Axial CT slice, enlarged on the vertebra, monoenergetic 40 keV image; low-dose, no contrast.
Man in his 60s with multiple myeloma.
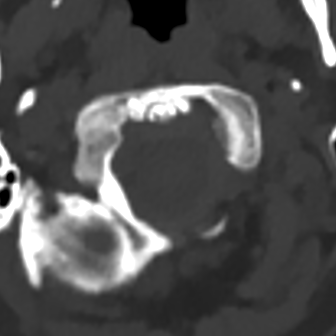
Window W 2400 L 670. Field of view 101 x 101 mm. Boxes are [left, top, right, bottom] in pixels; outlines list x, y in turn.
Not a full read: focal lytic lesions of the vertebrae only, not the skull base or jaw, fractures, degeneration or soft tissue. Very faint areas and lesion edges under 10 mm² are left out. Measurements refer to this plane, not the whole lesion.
The slice cuts parts of C1 and C2.
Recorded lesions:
No lytic lesion was outlined on this cut.